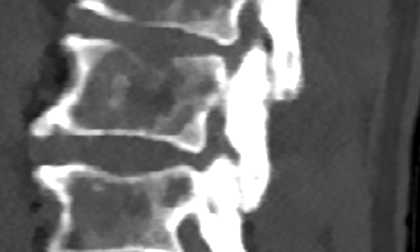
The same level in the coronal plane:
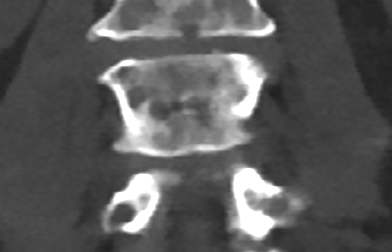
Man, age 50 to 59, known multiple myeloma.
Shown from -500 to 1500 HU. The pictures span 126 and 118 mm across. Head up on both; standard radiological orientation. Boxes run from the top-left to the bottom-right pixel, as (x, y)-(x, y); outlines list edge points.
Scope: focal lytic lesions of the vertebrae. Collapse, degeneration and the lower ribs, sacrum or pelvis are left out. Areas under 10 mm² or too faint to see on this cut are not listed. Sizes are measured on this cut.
Two enlarged CT reformats of a vertebra, sagittal then coronal, 40 keV virtual monoenergetic image; non-contrast, dual-layer spectral CT.
The pictures show the lumbar spine.
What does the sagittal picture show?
| Finding | Size | Location |
|---|---|---|
| lytic lesion | partly shown | in 2 parts, (108, 0)-(167, 22) and (183, 0)-(227, 21) |
| lytic lesion | 21 x 15 mm | in 2 parts (size of the first), (127, 70)-(181, 126) and outline (117, 51) (128, 57) (131, 65) (138, 67) (112, 69) (113, 77) (102, 86) (109, 92) (109, 98) (85, 100) (83, 94) (92, 77) (99, 73) (99, 62) (105, 54) |
| lytic lesion | 28 x 21 mm | in 2 parts (size of the first), outline (80, 177) (91, 185) (93, 193) (108, 195) (107, 184) (110, 183) (128, 190) (131, 195) (141, 194) (148, 203) (146, 222) (124, 222) (105, 232) (86, 229) (79, 234) (84, 248) (68, 248) (70, 233) (76, 229) (72, 226) (72, 189) and (162, 177)-(189, 206) |
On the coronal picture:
| Finding | Size | Location |
|---|---|---|
| lytic lesion | partly shown | in 3 parts, (117, 0)-(157, 29), (231, 0)-(252, 23) and (213, 0)-(227, 9) |
| lytic lesion | 8 x 6 mm | (177, 12)-(198, 35) |
| lytic lesion | 8 x 3 mm | (130, 86)-(156, 95) |
| lytic lesion | 13 x 4 mm | in 2 parts (size of the first), (171, 74)-(213, 87) and (152, 102)-(166, 119) |